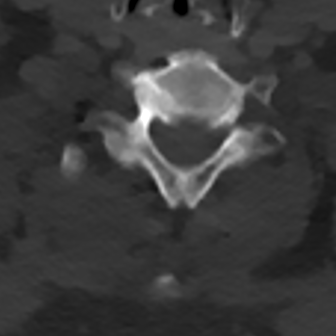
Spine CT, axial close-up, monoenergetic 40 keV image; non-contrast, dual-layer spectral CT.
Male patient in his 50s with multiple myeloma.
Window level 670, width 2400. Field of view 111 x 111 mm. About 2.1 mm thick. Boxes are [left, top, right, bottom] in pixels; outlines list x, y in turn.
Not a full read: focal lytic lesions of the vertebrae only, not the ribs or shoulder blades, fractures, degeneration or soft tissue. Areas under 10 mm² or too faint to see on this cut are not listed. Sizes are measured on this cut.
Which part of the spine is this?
Region: cervical spine.
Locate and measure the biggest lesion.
No lytic lesion was outlined on this cut.